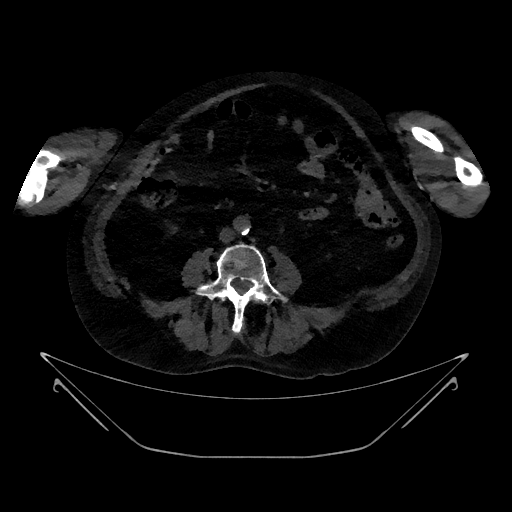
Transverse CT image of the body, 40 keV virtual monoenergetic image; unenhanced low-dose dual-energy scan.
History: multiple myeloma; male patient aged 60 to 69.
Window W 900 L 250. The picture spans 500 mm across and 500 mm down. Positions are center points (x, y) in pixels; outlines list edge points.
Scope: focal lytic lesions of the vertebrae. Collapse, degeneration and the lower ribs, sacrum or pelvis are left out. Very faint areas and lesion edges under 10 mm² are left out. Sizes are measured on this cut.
Lumbar spine.
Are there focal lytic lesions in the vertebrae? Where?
No lytic lesion was outlined on this cut.